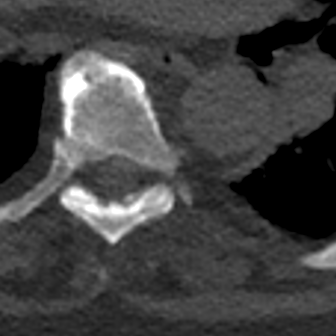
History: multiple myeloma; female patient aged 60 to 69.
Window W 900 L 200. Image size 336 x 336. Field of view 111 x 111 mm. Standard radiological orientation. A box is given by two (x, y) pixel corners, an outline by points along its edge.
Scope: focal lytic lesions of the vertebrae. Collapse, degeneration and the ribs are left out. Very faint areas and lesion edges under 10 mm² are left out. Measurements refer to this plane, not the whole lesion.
Axial CT slice, enlarged on the vertebra, 80 keV virtual monoenergetic image; unenhanced low-dose dual-energy scan.
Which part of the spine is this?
Region: thoracic spine.
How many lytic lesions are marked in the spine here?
No focal lytic lesion is marked on this image.